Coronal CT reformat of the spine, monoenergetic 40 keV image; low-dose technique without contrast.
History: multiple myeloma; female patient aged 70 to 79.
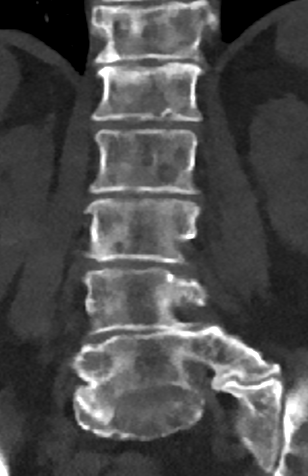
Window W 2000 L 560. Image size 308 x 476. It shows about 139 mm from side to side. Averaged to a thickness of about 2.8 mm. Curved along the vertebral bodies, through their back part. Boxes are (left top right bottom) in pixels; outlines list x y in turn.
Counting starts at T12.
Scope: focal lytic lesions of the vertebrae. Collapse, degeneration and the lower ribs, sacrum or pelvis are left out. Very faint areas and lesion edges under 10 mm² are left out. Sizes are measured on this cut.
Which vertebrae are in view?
Levels shown: T12 to L5.
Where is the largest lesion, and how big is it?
2.3 x 1.2 cm focal osteolytic lesion, outline (136 275 138 276 138 280 140 282 144 281 148 287 148 291 145 291 144 296 140 300 144 309 148 307 156 314 157 319 154 322 134 322 134 318 131 317 129 313 129 310 135 308 134 305 129 305 127 300 129 298 129 287 135 280).
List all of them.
1.4 x 0.5 cm focal osteolytic lesion, at (142 135 155 165).
1.1 x 1.0 cm focal osteolytic lesion, at (154 164 175 185).
2.3 x 1.2 cm focal osteolytic lesion, outline (136 275 138 276 138 280 140 282 144 281 148 287 148 291 145 291 144 296 140 300 144 309 148 307 156 314 157 319 154 322 134 322 134 318 131 317 129 313 129 310 135 308 134 305 129 305 127 300 129 298 129 287 135 280).
1.8 x 1.5 cm focal osteolytic lesion, outline (144 340 152 340 154 343 159 343 161 352 169 357 166 359 169 363 163 364 161 376 156 375 158 367 155 364 150 363 144 367 141 360 138 362 140 364 140 370 135 371 135 361 143 351 144 346 142 343).
0.5 x 0.3 cm focal osteolytic lesion, at (218 352 224 360).